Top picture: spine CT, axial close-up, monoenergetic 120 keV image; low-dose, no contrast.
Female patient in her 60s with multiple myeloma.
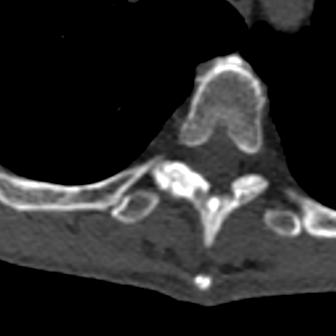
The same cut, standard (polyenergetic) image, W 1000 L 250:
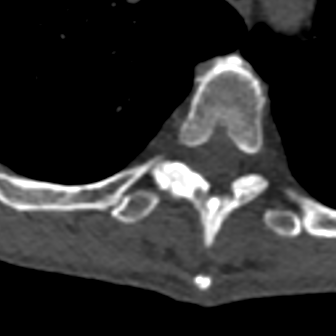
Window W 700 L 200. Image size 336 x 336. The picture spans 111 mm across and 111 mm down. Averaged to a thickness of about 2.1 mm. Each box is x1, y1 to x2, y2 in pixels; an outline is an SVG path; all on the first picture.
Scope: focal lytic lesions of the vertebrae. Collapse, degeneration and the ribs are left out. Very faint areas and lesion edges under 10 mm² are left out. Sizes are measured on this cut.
Region: thoracic spine.
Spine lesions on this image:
No lytic lesion is recorded on this cut.